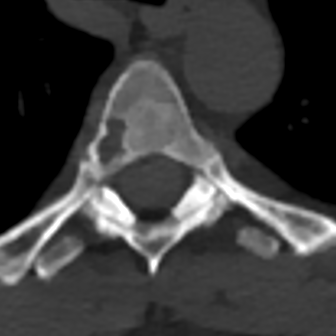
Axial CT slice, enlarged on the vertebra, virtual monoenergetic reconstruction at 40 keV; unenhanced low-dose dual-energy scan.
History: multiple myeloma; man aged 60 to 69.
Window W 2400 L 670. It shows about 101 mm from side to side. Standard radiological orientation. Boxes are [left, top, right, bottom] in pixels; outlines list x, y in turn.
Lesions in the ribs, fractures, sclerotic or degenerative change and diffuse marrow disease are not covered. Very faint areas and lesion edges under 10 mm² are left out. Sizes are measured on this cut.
Region: thoracic spine.
Findings:
- Lytic lesion, 14 x 8 mm, outline [109, 119, 119, 119, 124, 123, 121, 135, 123, 150, 117, 151, 103, 163, 96, 144, 109, 133, 106, 123].